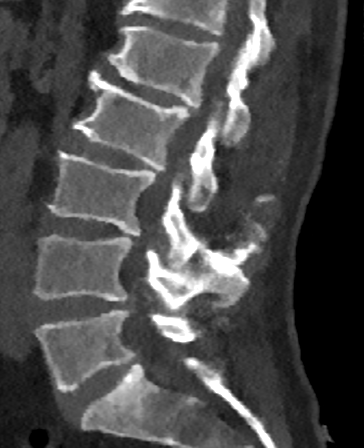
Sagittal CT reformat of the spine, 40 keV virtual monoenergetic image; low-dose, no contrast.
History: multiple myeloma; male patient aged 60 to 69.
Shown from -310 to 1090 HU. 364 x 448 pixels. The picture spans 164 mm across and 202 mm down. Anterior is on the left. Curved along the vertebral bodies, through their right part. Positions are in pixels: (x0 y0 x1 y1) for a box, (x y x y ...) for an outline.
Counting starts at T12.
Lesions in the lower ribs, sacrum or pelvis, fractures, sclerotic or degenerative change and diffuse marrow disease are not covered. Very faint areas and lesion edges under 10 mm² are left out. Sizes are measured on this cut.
Vertebrae in view: T12 to L5.
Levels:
T12: (121 0 273 64); L1: (108 27 250 144); L2: (73 71 217 210); L3: (49 152 265 267); L4: (34 236 248 309); L5: (36 311 195 389)
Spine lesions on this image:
No lytic lesion was outlined on this cut.